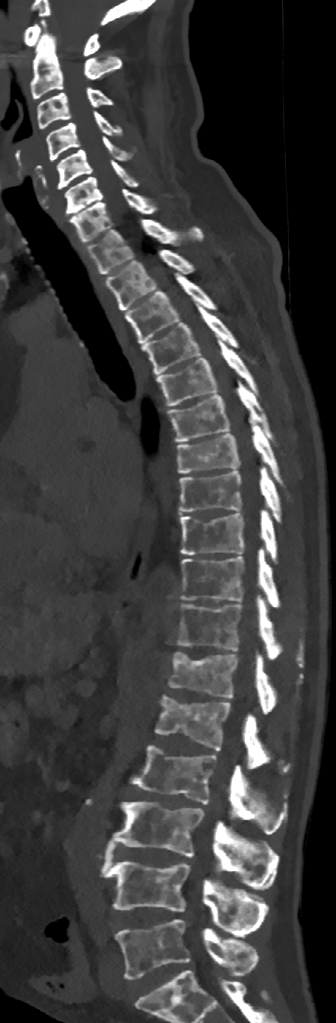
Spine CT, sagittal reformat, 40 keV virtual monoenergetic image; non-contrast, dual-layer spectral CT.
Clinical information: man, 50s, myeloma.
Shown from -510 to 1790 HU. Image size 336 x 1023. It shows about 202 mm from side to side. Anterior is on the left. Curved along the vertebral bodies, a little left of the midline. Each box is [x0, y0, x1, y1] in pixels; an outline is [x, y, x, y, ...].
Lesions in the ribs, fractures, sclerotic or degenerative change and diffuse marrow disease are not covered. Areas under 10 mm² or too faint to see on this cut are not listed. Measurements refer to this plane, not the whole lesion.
The image shows C1 to L5.
Vertebrae:
C1: [25, 24, 100, 56]
C2: [31, 23, 122, 97]
C3: [37, 88, 112, 127]
C4: [47, 111, 122, 159]
C5: [58, 137, 131, 187]
C6: [64, 161, 137, 212]
C7: [71, 189, 154, 241]
T1: [88, 219, 203, 273]
T2: [107, 249, 192, 310]
T3: [126, 276, 214, 343]
T4: [142, 306, 239, 373]
T5: [157, 342, 257, 405]
T6: [169, 384, 271, 441]
T7: [177, 418, 280, 481]
T8: [180, 467, 280, 520]
T9: [180, 510, 276, 558]
T10: [182, 550, 277, 606]
T11: [178, 598, 279, 659]
T12: [169, 652, 274, 714]
L1: [155, 696, 285, 772]
L2: [132, 745, 283, 834]
L3: [112, 801, 277, 889]
L4: [103, 861, 267, 936]
L5: [115, 920, 258, 979]
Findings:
[{"label": "focal osteolytic lesion", "size": "6 by 5 mm", "location": "[39, 64, 46, 74]"},
{"label": "focal osteolytic lesion", "size": "6 by 4 mm", "location": "[54, 100, 61, 107]"},
{"label": "focal osteolytic lesion", "size": "12 by 5 mm", "location": "[50, 134, 58, 153]"},
{"label": "focal osteolytic lesion", "size": "7 by 5 mm", "location": "[76, 190, 85, 198]"},
{"label": "focal osteolytic lesion", "size": "9 by 6 mm", "location": "[82, 220, 94, 234]"},
{"label": "focal osteolytic lesion", "size": "9 by 5 mm", "location": "[93, 247, 103, 260]"},
{"label": "focal osteolytic lesion", "size": "8 by 4 mm", "location": "[111, 252, 123, 258]"},
{"label": "focal osteolytic lesion", "size": "7 by 6 mm", "location": "in 2 parts (size of the first), [112, 277, 122, 288] and [121, 294, 128, 302]"},
{"label": "focal osteolytic lesion", "size": "19 by 12 mm", "location": "outline [155, 314, 160, 314, 161, 317, 164, 318, 166, 321, 164, 321, 158, 327, 156, 327, 153, 331, 149, 331, 143, 337, 142, 331, 137, 321, 135, 320, 138, 319, 144, 321, 146, 319, 150, 319]"},
{"label": "focal osteolytic lesion", "size": "18 by 11 mm", "location": "[155, 345, 183, 365]"},
{"label": "focal osteolytic lesion", "size": "18 by 13 mm", "location": "in 2 parts (size of the first), [168, 371, 189, 398] and [194, 365, 199, 371]"},
{"label": "focal osteolytic lesion", "size": "9 by 5 mm", "location": "[180, 421, 191, 434]"},
{"label": "focal osteolytic lesion", "size": "16 by 9 mm", "location": "[197, 414, 223, 430]"},
{"label": "focal osteolytic lesion", "size": "12 by 8 mm", "location": "[218, 443, 231, 461]"},
{"label": "focal osteolytic lesion", "size": "21 by 18 mm", "location": "outline [195, 477, 198, 477, 198, 479, 206, 485, 206, 491, 209, 495, 218, 492, 217, 498, 214, 503, 210, 503, 208, 501, 210, 500, 210, 498, 207, 497, 201, 501, 201, 504, 192, 503, 190, 506, 187, 507, 185, 490, 187, 489, 188, 485, 191, 484]"},
{"label": "focal osteolytic lesion", "size": "11 by 8 mm", "location": "[226, 478, 239, 494]"},
{"label": "focal osteolytic lesion", "size": "27 by 14 mm", "location": "outline [220, 523, 223, 523, 225, 526, 222, 532, 223, 538, 219, 542, 213, 544, 210, 541, 208, 535, 203, 532, 201, 534, 201, 539, 198, 542, 198, 549, 195, 549, 193, 546, 187, 548, 187, 535, 189, 532, 196, 529, 198, 525, 202, 525, 205, 528, 210, 527, 214, 529, 214, 533, 217, 534, 220, 527]"},
{"label": "focal osteolytic lesion", "size": "32 by 21 mm", "location": "in 2 parts (size of the first), outline [190, 562, 197, 562, 202, 567, 209, 568, 204, 569, 203, 573, 195, 578, 194, 580, 196, 583, 209, 583, 215, 578, 213, 574, 214, 570, 225, 570, 234, 575, 222, 577, 220, 579, 217, 583, 218, 593, 211, 595, 199, 594, 186, 596, 185, 591, 188, 587, 189, 575, 186, 565] and [228, 563, 233, 568]"},
{"label": "focal osteolytic lesion", "size": "24 by 17 mm", "location": "in 2 parts (size of the first), outline [185, 610, 196, 610, 198, 621, 205, 621, 210, 625, 220, 627, 210, 629, 206, 625, 203, 626, 201, 628, 201, 632, 196, 632, 199, 635, 198, 637, 195, 640, 193, 640, 189, 636, 188, 626, 185, 623] and [220, 635, 228, 643]"},
{"label": "focal osteolytic lesion", "size": "7 by 4 mm", "location": "[166, 720, 174, 729]"},
{"label": "focal osteolytic lesion", "size": "21 by 13 mm", "location": "[144, 755, 171, 789]"},
{"label": "focal osteolytic lesion", "size": "7 by 5 mm", "location": "[177, 779, 185, 788]"},
{"label": "focal osteolytic lesion", "size": "9 by 7 mm", "location": "in 2 parts (size of the first), [192, 783, 204, 795] and [202, 763, 212, 769]"},
{"label": "focal osteolytic lesion", "size": "30 by 22 mm", "location": "outline [155, 807, 157, 811, 162, 812, 160, 819, 162, 821, 175, 820, 180, 826, 171, 828, 166, 841, 160, 841, 156, 827, 160, 826, 161, 823, 150, 822, 148, 843, 142, 843, 132, 836, 134, 835, 132, 825, 142, 819, 139, 817, 140, 815, 144, 815, 148, 810]"},
{"label": "focal osteolytic lesion", "size": "7 by 6 mm", "location": "[254, 866, 263, 876]"},
{"label": "focal osteolytic lesion", "size": "18 by 6 mm", "location": "in 2 parts (size of the first), [124, 885, 153, 895] and [166, 894, 177, 904]"},
{"label": "focal osteolytic lesion", "size": "8 by 5 mm", "location": "[129, 871, 141, 879]"},
{"label": "focal osteolytic lesion", "size": "5 by 3 mm", "location": "[230, 907, 234, 914]"},
{"label": "focal osteolytic lesion", "size": "7 by 4 mm", "location": "[124, 932, 132, 940]"},
{"label": "focal osteolytic lesion", "size": "26 by 18 mm", "location": "in 2 parts (size of the first), outline [167, 927, 174, 928, 177, 933, 181, 934, 180, 936, 177, 936, 175, 938, 177, 940, 176, 946, 178, 948, 183, 946, 185, 957, 179, 957, 177, 959, 173, 957, 156, 957, 157, 950, 161, 951, 166, 947, 163, 943, 164, 938, 161, 935, 152, 933, 152, 931, 160, 931, 163, 934, 166, 931, 164, 929] and [139, 958, 151, 970]"},
{"label": "focal osteolytic lesion", "size": "5 by 4 mm", "location": "[239, 951, 246, 957]"}]